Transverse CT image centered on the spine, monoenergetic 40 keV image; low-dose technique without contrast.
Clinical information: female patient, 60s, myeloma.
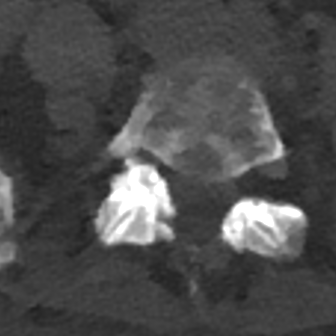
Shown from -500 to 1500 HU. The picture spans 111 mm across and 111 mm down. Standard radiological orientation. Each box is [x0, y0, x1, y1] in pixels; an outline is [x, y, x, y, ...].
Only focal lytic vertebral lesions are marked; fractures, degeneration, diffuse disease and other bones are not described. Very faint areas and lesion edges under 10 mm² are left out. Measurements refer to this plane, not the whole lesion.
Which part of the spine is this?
Region: lumbar spine.
The vertebra's cross-section is at [108, 61, 284, 256].
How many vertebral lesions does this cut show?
One focal lytic lesion.
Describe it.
6 mm focal lytic lesion, at [232, 130, 250, 139].